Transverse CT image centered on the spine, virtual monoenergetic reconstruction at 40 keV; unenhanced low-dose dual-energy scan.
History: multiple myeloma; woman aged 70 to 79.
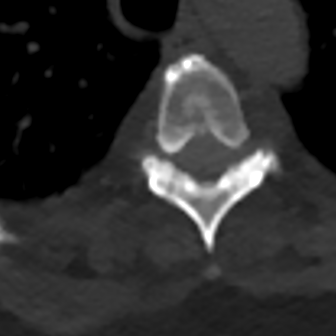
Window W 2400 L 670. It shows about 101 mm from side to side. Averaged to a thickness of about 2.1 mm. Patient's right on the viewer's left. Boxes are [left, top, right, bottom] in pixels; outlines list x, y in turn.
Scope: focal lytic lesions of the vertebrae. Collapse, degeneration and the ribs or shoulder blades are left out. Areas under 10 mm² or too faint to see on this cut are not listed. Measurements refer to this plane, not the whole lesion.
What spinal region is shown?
Region: thoracic spine.
Vertebra: [149, 55, 264, 244].
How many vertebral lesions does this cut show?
One osteolytic lesion.
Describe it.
- Osteolytic lesion, 13 by 10 mm, outline [180, 84, 190, 85, 190, 92, 181, 101, 181, 111, 186, 116, 193, 116, 195, 108, 199, 107, 203, 114, 202, 122, 190, 122, 186, 125, 173, 125, 170, 122, 174, 117, 169, 111, 169, 98].